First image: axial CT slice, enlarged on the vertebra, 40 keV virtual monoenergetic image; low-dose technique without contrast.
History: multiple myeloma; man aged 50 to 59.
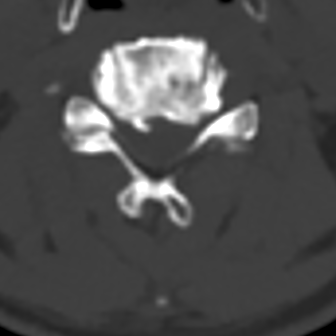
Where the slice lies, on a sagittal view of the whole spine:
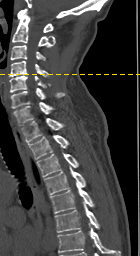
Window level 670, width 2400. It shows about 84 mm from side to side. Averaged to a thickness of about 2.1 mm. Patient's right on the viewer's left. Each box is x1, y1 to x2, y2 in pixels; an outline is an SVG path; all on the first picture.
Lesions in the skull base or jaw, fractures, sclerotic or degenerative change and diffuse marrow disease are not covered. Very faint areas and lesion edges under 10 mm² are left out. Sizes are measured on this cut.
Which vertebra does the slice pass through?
The slice cuts parts of C4 and C5.
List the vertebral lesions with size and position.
No lytic lesion was outlined on this cut.